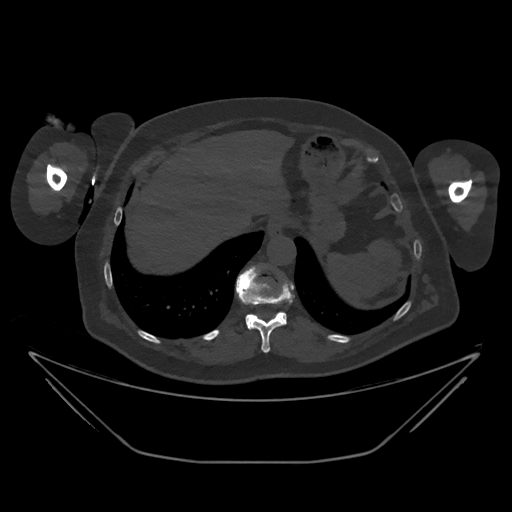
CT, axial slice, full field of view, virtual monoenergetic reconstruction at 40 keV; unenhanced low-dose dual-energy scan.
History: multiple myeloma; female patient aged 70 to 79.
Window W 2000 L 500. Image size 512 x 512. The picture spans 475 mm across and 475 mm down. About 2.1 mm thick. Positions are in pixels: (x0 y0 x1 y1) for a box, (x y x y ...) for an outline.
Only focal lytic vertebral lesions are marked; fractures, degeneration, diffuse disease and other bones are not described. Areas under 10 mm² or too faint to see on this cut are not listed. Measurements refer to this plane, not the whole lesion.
Region: thoracic spine.
The vertebra's cross-section is at (236 269 292 352).
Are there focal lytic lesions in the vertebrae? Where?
No focal lytic lesion is marked on this image.